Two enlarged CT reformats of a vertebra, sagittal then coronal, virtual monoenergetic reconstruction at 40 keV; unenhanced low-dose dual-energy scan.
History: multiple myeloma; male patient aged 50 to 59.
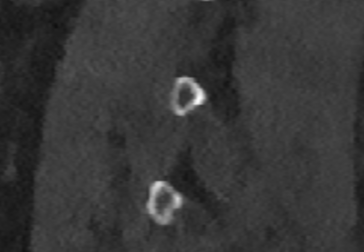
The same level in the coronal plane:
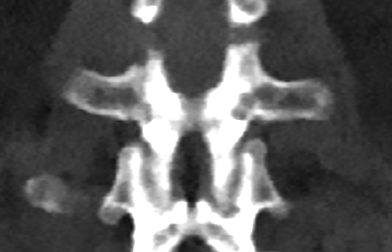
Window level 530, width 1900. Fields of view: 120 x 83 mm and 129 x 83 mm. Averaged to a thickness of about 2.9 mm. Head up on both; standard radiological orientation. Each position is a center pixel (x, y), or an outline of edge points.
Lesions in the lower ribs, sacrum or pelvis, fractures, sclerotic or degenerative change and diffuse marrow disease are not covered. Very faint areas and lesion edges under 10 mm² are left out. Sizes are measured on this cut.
Region: lumbar spine.
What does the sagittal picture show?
- 6 x 4 mm focal osteolytic lesion, at center (185, 96).
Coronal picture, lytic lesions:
11 x 5 mm focal osteolytic lesion, at center (296, 100).
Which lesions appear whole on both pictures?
Sagittal center (185, 96) matches coronal center (296, 100); AP 4 mm, transverse 11 mm, craniocaudal 6 mm.